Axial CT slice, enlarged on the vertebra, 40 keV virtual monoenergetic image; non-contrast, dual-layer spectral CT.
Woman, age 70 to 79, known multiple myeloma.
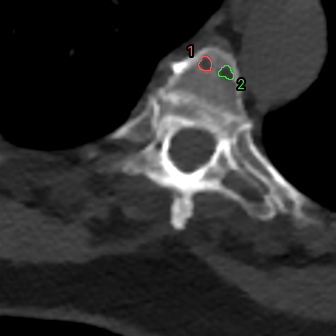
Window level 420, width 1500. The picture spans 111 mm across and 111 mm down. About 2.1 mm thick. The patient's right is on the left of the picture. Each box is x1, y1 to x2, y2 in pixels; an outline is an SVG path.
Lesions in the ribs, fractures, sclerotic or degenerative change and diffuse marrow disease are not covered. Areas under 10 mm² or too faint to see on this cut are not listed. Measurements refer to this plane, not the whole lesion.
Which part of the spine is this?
Thoracic spine.
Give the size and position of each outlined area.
1. Lytic lesion, 5 mm, at x1=199 y1=57 x2=210 y2=69.
2. Lytic lesion, 5 mm, at x1=219 y1=66 x2=232 y2=78.